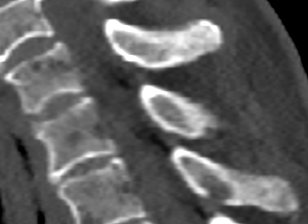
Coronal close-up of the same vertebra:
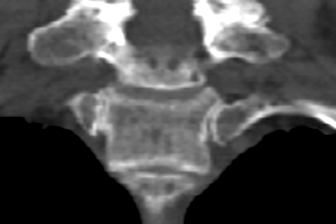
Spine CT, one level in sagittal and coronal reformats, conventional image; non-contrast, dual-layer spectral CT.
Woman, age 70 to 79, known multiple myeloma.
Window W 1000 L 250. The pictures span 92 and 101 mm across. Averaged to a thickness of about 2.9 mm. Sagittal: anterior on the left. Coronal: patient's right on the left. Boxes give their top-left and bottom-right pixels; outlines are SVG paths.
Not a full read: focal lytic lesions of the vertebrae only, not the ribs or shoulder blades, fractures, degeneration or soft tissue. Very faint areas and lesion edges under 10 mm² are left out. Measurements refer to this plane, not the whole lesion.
Cervical and thoracic spine.
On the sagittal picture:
[{"label": "lytic lesion", "size": "5 by 4 mm", "location": "x1=67 y1=131 x2=80 y2=144"}]
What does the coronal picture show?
[{"label": "lytic lesion", "size": "8 by 5 mm", "location": "x1=116 y1=108 x2=141 y2=124"},
{"label": "lytic lesion", "size": "6 by 4 mm", "location": "x1=142 y1=128 x2=160 y2=140"}]
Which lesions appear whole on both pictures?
The lesion at x1=67 y1=131 x2=80 y2=144 (sagittal) is the one at x1=142 y1=128 x2=160 y2=140 (coronal): 4 mm front to back, 6 mm side to side, 4 mm tall.